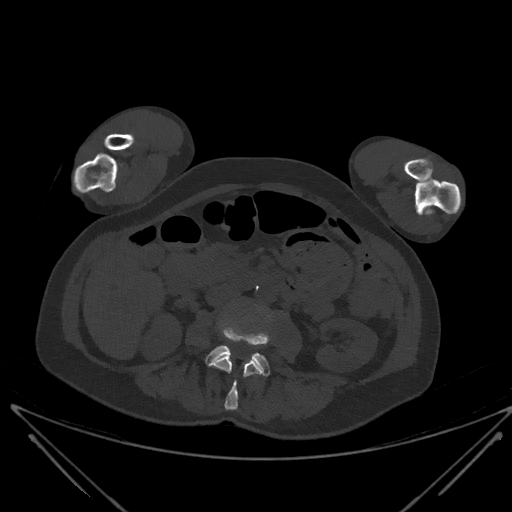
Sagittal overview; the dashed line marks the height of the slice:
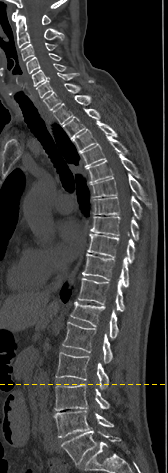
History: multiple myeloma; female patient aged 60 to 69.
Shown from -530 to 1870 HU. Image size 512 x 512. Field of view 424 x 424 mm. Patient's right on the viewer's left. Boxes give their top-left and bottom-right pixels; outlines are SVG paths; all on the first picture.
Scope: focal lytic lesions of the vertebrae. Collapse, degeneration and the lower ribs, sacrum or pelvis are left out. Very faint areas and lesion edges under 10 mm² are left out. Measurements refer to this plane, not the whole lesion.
Top picture: transverse CT image of the body, 40 keV virtual monoenergetic image; low-dose technique without contrast.
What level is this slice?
The slice cuts parts of L2 and L3.
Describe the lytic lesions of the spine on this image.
No focal lytic lesion is marked on this image.